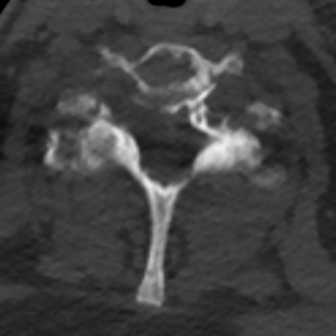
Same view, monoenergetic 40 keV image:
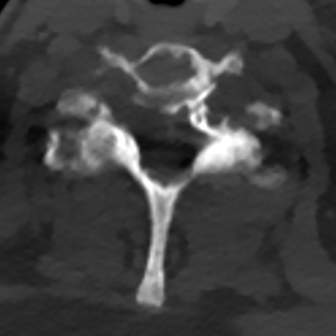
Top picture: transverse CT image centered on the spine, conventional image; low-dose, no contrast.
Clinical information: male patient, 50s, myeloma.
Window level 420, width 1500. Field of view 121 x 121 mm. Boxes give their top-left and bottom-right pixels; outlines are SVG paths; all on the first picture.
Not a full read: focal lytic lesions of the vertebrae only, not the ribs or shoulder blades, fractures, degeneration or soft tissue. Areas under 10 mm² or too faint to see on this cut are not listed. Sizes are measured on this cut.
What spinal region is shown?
The slice lies in the cervical and thoracic spine.
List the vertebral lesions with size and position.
- 2.2 x 1.2 cm focal lytic lesion, in 2 parts (size of the first), x1=136 y1=52 x2=195 y2=88 and outline M156 104L160 107V112L167 116H176L183 111V121L186 126L183 129H176L172 126L153 123L148 112Z.